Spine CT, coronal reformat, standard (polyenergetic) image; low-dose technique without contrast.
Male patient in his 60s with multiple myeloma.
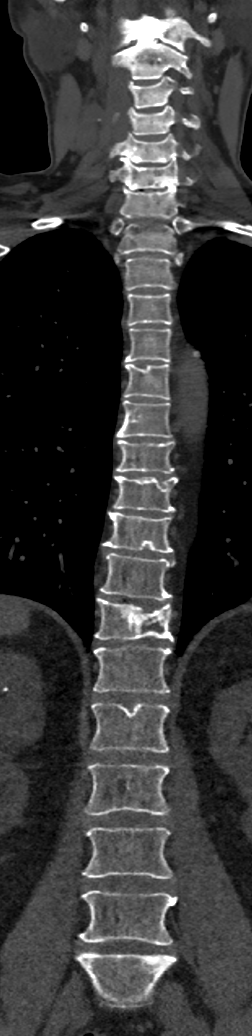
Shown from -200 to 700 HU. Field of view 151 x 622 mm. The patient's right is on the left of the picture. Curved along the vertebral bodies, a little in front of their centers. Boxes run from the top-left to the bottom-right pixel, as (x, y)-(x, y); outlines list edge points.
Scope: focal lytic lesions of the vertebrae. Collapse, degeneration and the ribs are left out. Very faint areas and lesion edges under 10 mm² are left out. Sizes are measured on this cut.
Vertebrae in view: C1 to L5.
Lesions:
1.2 x 0.5 cm lytic lesion, at (118, 519)-(126, 539). 1.2 x 0.6 cm lytic lesion, at (121, 564)-(130, 583). 1.3 x 0.6 cm lytic lesion, at (142, 623)-(163, 632). 0.9 x 0.6 cm lytic lesion, at (117, 779)-(126, 793).
Summary: four lytic lesions.